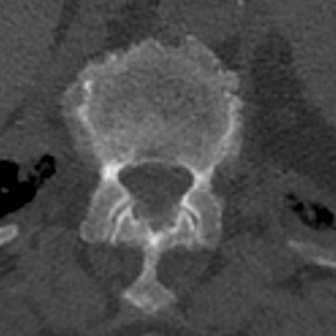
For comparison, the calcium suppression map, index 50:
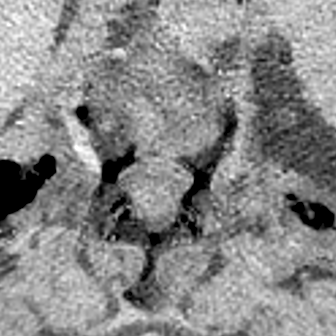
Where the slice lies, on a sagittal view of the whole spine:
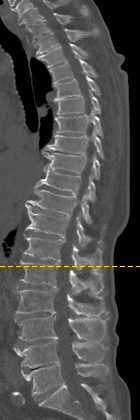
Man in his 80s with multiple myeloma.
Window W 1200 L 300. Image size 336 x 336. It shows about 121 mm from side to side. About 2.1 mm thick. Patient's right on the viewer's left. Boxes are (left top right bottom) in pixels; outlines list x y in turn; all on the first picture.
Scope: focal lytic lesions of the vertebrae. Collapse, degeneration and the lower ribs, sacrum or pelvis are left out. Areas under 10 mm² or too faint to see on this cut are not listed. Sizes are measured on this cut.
First image: axial CT of the spine, zoomed in, monoenergetic 80 keV image; unenhanced low-dose dual-energy scan.
The slice cuts parts of T12 and L1.
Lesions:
No lytic lesion is recorded on this cut.